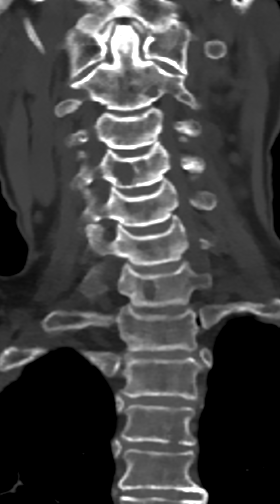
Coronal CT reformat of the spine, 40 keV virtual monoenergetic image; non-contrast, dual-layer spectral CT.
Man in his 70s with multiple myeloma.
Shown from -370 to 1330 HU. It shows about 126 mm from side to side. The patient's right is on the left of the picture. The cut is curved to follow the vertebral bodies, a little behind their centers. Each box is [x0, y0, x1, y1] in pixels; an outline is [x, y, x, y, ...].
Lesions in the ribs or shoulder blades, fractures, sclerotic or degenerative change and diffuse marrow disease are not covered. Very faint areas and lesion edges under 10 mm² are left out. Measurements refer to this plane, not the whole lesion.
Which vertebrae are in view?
Levels shown: C1 to T5.
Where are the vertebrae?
C1: [64, 22, 226, 77]
C2: [55, 26, 200, 116]
C3: [66, 108, 201, 150]
C4: [74, 142, 203, 188]
C5: [84, 179, 215, 226]
C6: [86, 216, 209, 265]
C7: [81, 262, 211, 306]
T1: [118, 306, 199, 351]
T2: [123, 357, 201, 398]
T3: [122, 406, 194, 445]
T4: [118, 450, 202, 492]
T5: [120, 497, 203, 503]
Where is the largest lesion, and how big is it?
16 x 9 mm osteolytic lesion, at [118, 70, 137, 103].
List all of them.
- 16 x 9 mm osteolytic lesion, at [118, 70, 137, 103].
- 5 x 4 mm osteolytic lesion, at [146, 86, 155, 96].
- 11 x 9 mm osteolytic lesion, at [112, 163, 134, 184].
- 14 x 6 mm osteolytic lesion, at [126, 203, 156, 217].
- 8 x 5 mm osteolytic lesion, at [137, 242, 152, 253].
- 8 x 5 mm osteolytic lesion, at [143, 281, 154, 298].
- 7 x 5 mm osteolytic lesion, at [170, 428, 182, 441].